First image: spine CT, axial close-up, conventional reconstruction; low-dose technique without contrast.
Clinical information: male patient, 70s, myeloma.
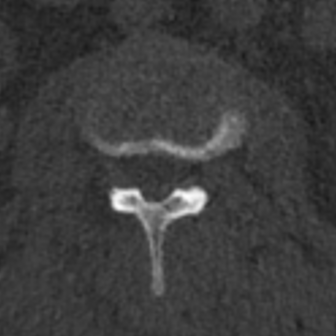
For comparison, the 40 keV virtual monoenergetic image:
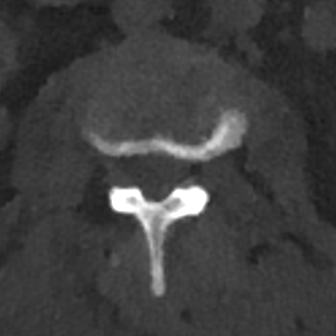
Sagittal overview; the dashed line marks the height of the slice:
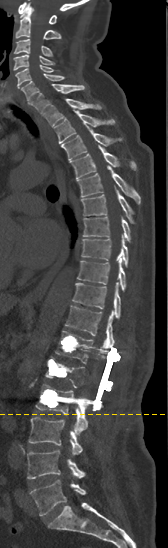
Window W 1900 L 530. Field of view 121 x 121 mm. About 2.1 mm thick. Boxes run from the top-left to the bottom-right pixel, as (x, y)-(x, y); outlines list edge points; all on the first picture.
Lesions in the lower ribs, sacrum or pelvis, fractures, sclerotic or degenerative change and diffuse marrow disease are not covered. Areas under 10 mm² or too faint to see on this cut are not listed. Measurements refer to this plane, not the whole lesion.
The slice passes through L2.
The vertebra's cross-section is at (96, 113)-(244, 293).
Spine lesions on this image:
No lytic lesion is recorded on this cut.